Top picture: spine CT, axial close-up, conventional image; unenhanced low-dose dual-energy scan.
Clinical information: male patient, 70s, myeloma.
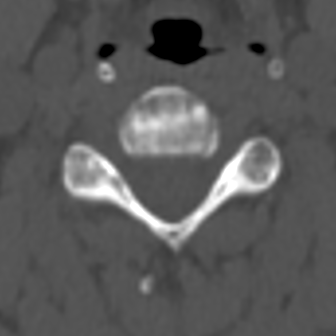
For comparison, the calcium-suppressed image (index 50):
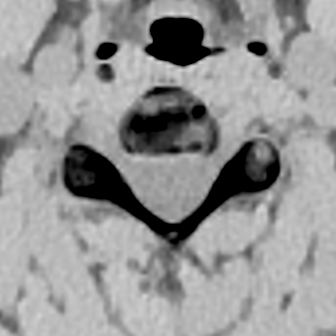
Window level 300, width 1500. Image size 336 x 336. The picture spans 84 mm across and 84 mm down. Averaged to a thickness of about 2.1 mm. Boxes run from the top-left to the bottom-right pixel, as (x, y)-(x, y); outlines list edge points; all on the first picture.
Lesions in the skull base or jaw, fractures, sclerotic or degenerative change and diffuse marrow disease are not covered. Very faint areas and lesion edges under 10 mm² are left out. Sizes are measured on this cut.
The slice lies in the cervical spine.
Findings:
No lytic lesion is recorded on this cut.